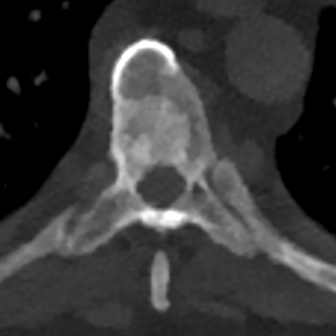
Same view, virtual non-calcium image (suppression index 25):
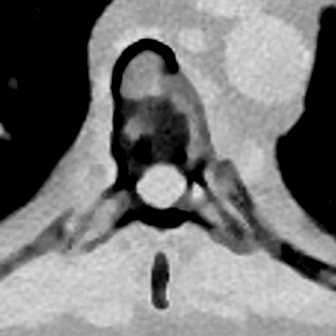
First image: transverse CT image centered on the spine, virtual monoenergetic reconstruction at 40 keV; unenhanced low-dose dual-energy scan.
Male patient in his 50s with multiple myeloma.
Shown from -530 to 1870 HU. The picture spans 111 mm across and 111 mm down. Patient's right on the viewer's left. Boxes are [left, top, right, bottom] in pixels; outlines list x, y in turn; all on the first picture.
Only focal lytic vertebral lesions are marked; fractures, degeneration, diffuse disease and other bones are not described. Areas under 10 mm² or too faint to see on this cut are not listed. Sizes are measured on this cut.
Region: thoracic spine.
The slice cuts parts of T8 and T9.
T9 lies at [66, 39, 254, 256].
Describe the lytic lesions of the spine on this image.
0.8 x 0.5 cm lytic lesion, at [143, 72, 159, 95].